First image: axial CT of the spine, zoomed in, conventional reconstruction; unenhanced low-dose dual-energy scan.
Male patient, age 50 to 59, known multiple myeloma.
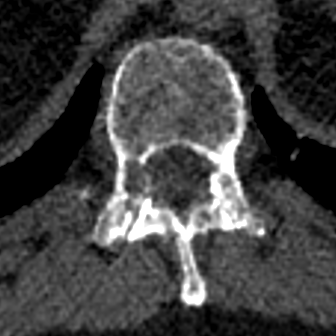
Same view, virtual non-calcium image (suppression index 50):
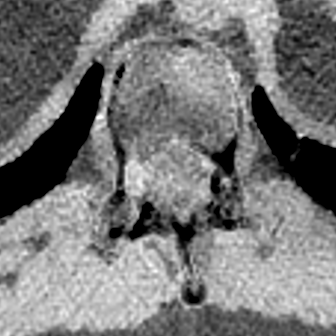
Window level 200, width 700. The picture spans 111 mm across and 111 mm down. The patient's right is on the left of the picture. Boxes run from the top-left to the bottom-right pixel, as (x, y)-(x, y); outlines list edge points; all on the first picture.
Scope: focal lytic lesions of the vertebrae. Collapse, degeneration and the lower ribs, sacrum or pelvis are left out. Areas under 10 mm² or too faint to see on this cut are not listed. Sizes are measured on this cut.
The slice lies in the thoracic and lumbar spine.
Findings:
- 11 x 6 mm focal lytic lesion, at (125, 160)-(142, 192); about 50 HU inside.